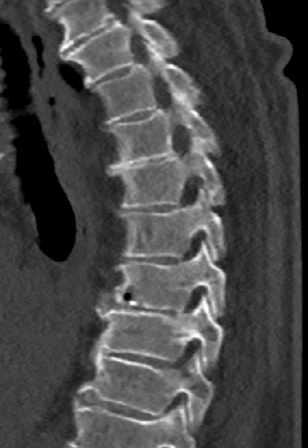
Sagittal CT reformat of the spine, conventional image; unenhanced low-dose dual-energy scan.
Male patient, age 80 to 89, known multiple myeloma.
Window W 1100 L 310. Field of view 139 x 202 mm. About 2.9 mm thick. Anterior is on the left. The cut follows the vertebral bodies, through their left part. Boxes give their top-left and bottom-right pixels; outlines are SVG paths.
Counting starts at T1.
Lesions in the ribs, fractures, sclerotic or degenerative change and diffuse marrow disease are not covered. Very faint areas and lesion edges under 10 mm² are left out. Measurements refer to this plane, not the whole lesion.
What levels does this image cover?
The image shows T1 to T10.
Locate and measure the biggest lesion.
6 x 3 mm focal lytic lesion, at x1=124 y1=287 x2=131 y2=300.
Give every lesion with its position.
6 x 3 mm focal lytic lesion, at x1=124 y1=287 x2=131 y2=300.
4 x 3 mm focal lytic lesion, at x1=100 y1=425 x2=107 y2=432.